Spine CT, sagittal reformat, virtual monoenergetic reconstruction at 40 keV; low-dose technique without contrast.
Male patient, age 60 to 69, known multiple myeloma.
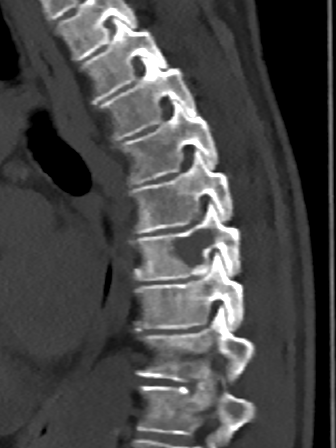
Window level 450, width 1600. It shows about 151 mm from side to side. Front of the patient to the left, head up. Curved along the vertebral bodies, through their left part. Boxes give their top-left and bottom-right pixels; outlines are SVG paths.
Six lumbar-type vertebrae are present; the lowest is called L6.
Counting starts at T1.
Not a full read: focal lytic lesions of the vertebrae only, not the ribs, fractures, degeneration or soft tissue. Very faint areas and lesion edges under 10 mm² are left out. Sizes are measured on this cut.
Vertebrae in view: T1 to T11.
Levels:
T1: x1=40 y1=0 x2=77 y2=19; T2: x1=57 y1=0 x2=136 y2=59; T3: x1=82 y1=20 x2=166 y2=99; T4: x1=100 y1=59 x2=195 y2=138; T5: x1=120 y1=102 x2=216 y2=183; T6: x1=133 y1=152 x2=231 y2=231; T7: x1=135 y1=205 x2=240 y2=279; T8: x1=135 y1=256 x2=242 y2=329; T9: x1=139 y1=309 x2=252 y2=380; T10: x1=137 y1=387 x2=252 y2=440; T11: x1=135 y1=435 x2=214 y2=447
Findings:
13 x 6 mm lytic lesion, at x1=148 y1=189 x2=165 y2=215. Lytic lesion, 16 x 14 mm, at x1=171 y1=233 x2=202 y2=266.
Summary: two lytic lesions. The largest measures 16 x 14 mm.